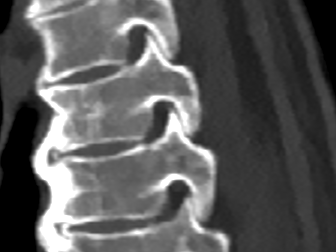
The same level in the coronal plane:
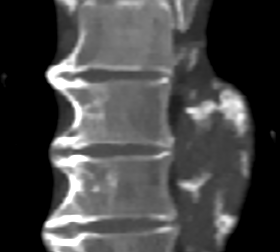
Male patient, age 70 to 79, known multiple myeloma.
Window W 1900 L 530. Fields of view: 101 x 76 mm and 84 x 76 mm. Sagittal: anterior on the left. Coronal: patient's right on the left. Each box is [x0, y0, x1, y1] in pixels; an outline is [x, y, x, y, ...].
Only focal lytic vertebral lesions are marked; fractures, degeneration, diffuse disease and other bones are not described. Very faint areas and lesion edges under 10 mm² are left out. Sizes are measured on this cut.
Sagittal and coronal CT close-ups of one vertebra, 40 keV virtual monoenergetic image; non-contrast, dual-layer spectral CT.
Region: thoracic spine.
The pictures are centered on T6. Also in view: T4, T5, T7 and T8.
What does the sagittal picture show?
No focal lytic lesion is marked on this image.
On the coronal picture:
No focal lytic lesion is marked on this image.